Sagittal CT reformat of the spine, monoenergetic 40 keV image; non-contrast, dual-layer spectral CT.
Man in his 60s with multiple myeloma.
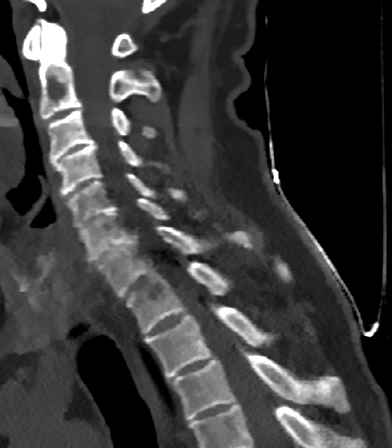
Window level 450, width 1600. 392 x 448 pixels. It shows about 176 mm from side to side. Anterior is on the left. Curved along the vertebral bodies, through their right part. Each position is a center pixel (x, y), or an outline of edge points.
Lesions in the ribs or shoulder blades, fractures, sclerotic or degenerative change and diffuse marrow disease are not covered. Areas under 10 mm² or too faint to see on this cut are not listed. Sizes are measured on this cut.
Levels shown: C1 to T4.
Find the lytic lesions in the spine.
11 by 8 mm osteolytic lesion, outline (51, 78) (62, 83) (65, 88) (65, 93) (62, 98) (56, 102) (48, 96) (48, 80). Osteolytic lesion, 8 by 6 mm, at center (154, 290). 6 by 4 mm osteolytic lesion, at center (229, 422).
Summary: three osteolytic lesions. Largest: 11 by 8 mm.